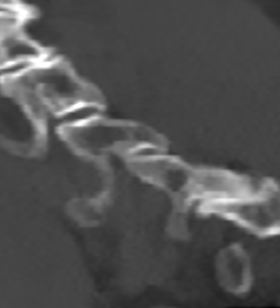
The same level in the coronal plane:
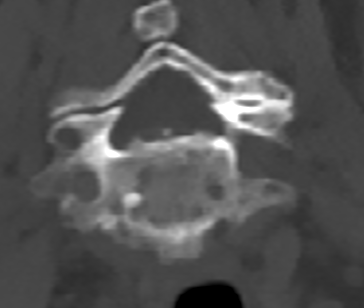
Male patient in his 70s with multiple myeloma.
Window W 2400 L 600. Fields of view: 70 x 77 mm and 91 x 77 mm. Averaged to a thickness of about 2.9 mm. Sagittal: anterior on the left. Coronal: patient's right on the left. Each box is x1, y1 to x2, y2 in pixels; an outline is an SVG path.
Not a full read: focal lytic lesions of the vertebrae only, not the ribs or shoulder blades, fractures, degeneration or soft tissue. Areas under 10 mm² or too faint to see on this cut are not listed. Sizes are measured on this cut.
Two enlarged CT reformats of a vertebra, sagittal then coronal, monoenergetic 40 keV image; non-contrast, dual-layer spectral CT.
Region: cervical and thoracic spine.
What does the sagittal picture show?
6 x 4 mm focal osteolytic lesion, at x1=47 y1=76 x2=69 y2=92. 8 x 5 mm focal osteolytic lesion, at x1=86 y1=129 x2=116 y2=147.
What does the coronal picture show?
6 x 5 mm focal osteolytic lesion, at x1=58 y1=131 x2=80 y2=149. Focal osteolytic lesion, 6 x 4 mm, at x1=203 y1=177 x2=221 y2=199.
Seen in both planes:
The lesion at x1=86 y1=129 x2=116 y2=147 (sagittal) is the one at x1=58 y1=131 x2=80 y2=149 (coronal).